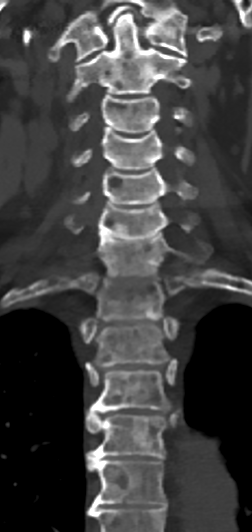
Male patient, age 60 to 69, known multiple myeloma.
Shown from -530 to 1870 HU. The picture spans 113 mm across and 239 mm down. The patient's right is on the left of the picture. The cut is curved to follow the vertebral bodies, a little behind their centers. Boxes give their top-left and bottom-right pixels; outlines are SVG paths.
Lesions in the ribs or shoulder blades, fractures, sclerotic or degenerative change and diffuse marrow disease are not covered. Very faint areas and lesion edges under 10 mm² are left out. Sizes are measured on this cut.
Coronal CT reformat of the spine, virtual monoenergetic reconstruction at 40 keV; unenhanced low-dose dual-energy scan.
The image shows C1 to T6.
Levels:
C1: x1=47 y1=7 x2=221 y2=61
C2: x1=67 y1=12 x2=191 y2=100
C3: x1=70 y1=94 x2=191 y2=132
C4: x1=75 y1=127 x2=193 y2=169
C5: x1=75 y1=167 x2=197 y2=204
C6: x1=66 y1=202 x2=197 y2=240
C7: x1=99 y1=234 x2=211 y2=277
T1: x1=97 y1=279 x2=165 y2=320
T2: x1=95 y1=324 x2=167 y2=366
T3: x1=90 y1=371 x2=170 y2=412
T4: x1=94 y1=414 x2=165 y2=458
T5: x1=92 y1=460 x2=165 y2=507
T6: x1=90 y1=509 x2=165 y2=531
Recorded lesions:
[{"label": "osteolytic lesion", "size": "9 mm", "location": "x1=107 y1=102 x2=125 y2=108"},
{"label": "osteolytic lesion", "size": "7 mm", "location": "x1=109 y1=177 x2=122 y2=189"},
{"label": "osteolytic lesion", "size": "6 mm", "location": "x1=142 y1=285 x2=154 y2=293"},
{"label": "osteolytic lesion", "size": "8 mm", "location": "x1=105 y1=396 x2=121 y2=402"},
{"label": "osteolytic lesion", "size": "8 mm", "location": "x1=151 y1=389 x2=160 y2=405"},
{"label": "osteolytic lesion", "size": "5 mm", "location": "x1=149 y1=426 x2=158 y2=434"}]